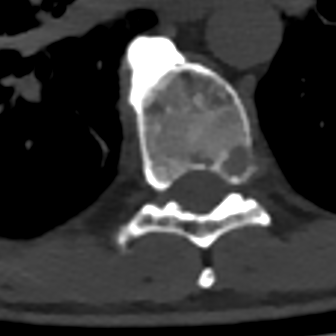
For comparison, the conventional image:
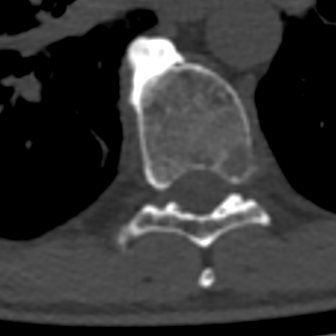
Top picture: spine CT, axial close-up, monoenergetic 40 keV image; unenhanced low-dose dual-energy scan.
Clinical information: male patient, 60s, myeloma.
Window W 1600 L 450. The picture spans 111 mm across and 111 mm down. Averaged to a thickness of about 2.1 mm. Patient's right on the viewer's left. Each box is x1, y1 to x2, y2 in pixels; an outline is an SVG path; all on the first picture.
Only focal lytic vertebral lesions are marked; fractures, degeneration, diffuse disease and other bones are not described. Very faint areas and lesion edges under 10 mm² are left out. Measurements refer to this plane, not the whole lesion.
The slice lies in the thoracic spine.
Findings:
Lytic lesion, 0.8 x 0.4 cm, at x1=179 y1=72 x2=195 y2=93. 0.7 x 0.3 cm lytic lesion, at x1=190 y1=155 x2=210 y2=163. 1.0 x 0.8 cm lytic lesion, outline M236 146H241L245 150L248 162L245 171L231 175L223 171V162Z.
In all, three lytic lesions on this image. The largest measures 1.0 x 0.8 cm.